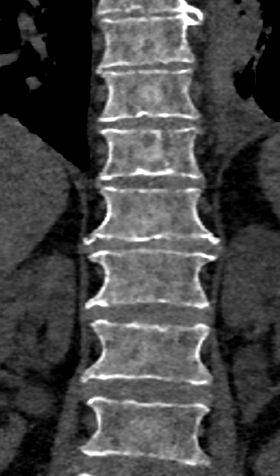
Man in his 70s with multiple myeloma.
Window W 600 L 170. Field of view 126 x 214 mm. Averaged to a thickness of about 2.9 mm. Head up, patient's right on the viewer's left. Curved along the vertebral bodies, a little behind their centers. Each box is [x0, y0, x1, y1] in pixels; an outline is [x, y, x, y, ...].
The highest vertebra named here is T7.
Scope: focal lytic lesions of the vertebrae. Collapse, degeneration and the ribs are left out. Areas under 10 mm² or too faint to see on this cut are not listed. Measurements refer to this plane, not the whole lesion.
Spine CT, coronal reformat, conventional image; unenhanced low-dose dual-energy scan.
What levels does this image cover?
Vertebrae in view: T7 to L2.
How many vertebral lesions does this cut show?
Five focal lytic lesions.
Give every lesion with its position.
- Focal lytic lesion, 7 mm, at [172, 87, 182, 101].
- Focal lytic lesion, 5 mm, seen as 2 separate areas, of which the first was measured, [108, 164, 115, 172] and [114, 153, 123, 158].
- Focal lytic lesion, 6 mm, at [142, 134, 154, 146].
- Focal lytic lesion, 6 mm, at [162, 137, 170, 149].
- Focal lytic lesion, 8 mm, at [179, 333, 196, 346].